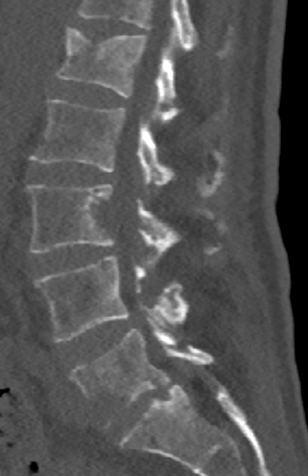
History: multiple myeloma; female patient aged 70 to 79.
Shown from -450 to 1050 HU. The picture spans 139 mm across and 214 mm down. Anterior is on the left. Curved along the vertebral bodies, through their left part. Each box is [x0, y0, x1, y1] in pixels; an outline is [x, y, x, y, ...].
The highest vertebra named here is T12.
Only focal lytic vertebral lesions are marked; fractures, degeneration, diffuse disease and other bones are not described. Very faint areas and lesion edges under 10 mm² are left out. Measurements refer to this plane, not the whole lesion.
Sagittal CT reformat of the spine, standard (polyenergetic) image; low-dose technique without contrast.
Vertebrae in view: T12 to L5.
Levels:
T12: [78, 0, 228, 53]
L1: [56, 28, 179, 121]
L2: [31, 99, 222, 195]
L3: [28, 183, 213, 264]
L4: [34, 256, 187, 342]
L5: [69, 320, 213, 404]
Spine lesions on this image:
| Label | Size on this cut | Position |
|---|---|---|
| osteolytic lesion | 6 x 4 mm | [59, 310, 68, 323] |
| osteolytic lesion | 14 x 4 mm, mean about 60 HU | [94, 391, 124, 400] |
| osteolytic lesion | 7 x 5 mm | [118, 362, 131, 372] |